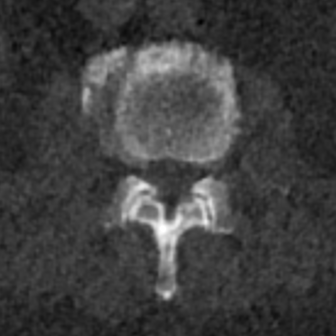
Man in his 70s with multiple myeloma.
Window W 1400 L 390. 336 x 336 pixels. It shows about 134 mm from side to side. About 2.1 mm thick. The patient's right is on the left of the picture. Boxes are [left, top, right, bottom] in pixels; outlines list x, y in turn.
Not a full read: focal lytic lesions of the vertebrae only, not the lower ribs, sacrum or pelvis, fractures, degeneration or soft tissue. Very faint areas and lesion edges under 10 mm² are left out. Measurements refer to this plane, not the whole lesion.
Axial CT of the spine, zoomed in, standard (polyenergetic) image; low-dose technique without contrast.
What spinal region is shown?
The slice lies in the lumbar spine.
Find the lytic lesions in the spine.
No lytic lesion was outlined on this cut.